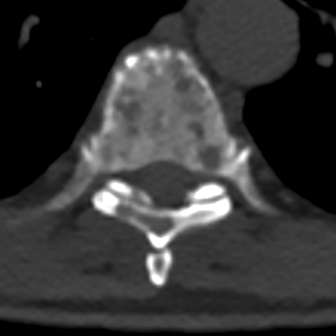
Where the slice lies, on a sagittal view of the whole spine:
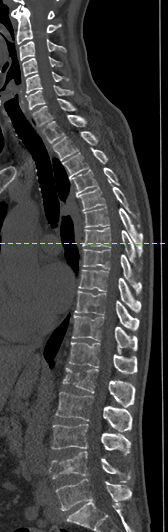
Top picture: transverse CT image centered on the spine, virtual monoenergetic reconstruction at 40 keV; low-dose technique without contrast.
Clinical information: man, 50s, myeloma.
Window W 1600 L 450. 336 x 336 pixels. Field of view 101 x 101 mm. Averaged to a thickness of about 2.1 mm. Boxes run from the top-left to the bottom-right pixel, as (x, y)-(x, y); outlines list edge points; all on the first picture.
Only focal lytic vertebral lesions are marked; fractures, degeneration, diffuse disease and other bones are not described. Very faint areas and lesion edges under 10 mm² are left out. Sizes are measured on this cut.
The slice cuts parts of T6, T7 and T8.
Vertebra: (91, 47)-(235, 246).
Spine lesions on this image:
Focal lytic lesion, 7 mm, at (116, 101)-(135, 120). Focal lytic lesion, 10 mm, at (139, 217)-(172, 234). Focal lytic lesion, 9 mm, outline (178, 61) (183, 76) (192, 80) (186, 91) (176, 87) (177, 79) (171, 75) (171, 68). Focal lytic lesion, 5 mm, at (190, 122)-(203, 136). Focal lytic lesion, 8 mm, at (196, 149)-(219, 166).
Summary: five focal lytic lesions.